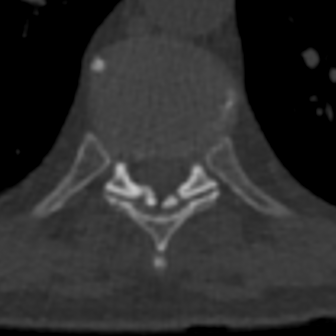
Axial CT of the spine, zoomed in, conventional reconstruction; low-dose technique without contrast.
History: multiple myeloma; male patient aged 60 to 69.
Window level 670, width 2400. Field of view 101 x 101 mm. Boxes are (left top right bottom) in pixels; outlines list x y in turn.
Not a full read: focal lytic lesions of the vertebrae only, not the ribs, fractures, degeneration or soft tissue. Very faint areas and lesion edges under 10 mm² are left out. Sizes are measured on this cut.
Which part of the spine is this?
The slice lies in the thoracic spine.
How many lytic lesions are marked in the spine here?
No lytic lesion was outlined on this cut.